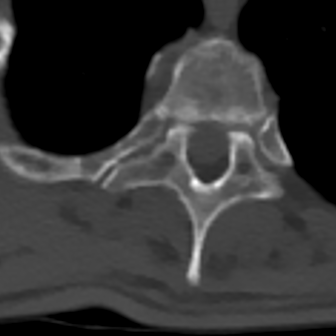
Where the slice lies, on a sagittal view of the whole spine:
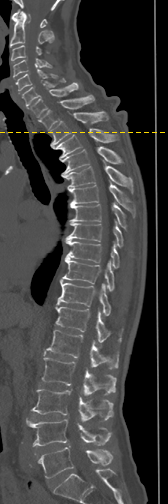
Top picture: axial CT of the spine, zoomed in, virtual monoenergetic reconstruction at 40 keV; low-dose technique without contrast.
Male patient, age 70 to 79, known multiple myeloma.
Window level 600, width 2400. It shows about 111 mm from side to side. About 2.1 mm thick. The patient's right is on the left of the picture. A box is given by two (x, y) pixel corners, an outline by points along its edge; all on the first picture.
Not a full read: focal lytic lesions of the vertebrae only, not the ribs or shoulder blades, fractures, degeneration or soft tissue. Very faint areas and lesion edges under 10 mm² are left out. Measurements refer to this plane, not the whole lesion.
The slice cuts parts of T2 and T3.
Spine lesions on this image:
No lytic lesion is recorded on this cut.